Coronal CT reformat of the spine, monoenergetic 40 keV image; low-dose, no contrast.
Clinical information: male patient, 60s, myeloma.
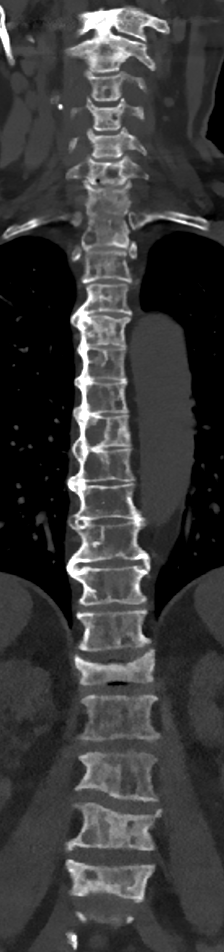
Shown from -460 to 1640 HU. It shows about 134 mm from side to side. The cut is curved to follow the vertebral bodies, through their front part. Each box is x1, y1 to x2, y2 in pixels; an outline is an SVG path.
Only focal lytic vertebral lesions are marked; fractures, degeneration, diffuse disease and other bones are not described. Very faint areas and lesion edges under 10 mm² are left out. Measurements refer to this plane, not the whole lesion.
The image shows C1 to L5.
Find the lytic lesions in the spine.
10 x 6 mm focal osteolytic lesion, at x1=98 y1=43 x2=112 y2=53.
6 x 3 mm focal osteolytic lesion, at x1=105 y1=89 x2=110 y2=97.
10 x 6 mm focal osteolytic lesion, at x1=105 y1=167 x2=119 y2=177.
9 x 7 mm focal osteolytic lesion, at x1=84 y1=231 x2=95 y2=244.
7 x 5 mm focal osteolytic lesion, at x1=110 y1=221 x2=120 y2=231.
5 x 3 mm focal osteolytic lesion, at x1=90 y1=268 x2=95 y2=275.
6 x 5 mm focal osteolytic lesion, in 2 parts (size of the first), x1=116 y1=265 x2=123 y2=275 and x1=118 y1=257 x2=124 y2=262.
5 x 3 mm focal osteolytic lesion, at x1=116 y1=300 x2=121 y2=307.
8 x 3 mm focal osteolytic lesion, at x1=116 y1=324 x2=120 y2=337.
15 x 9 mm focal osteolytic lesion, in 2 parts (size of the first), x1=89 y1=359 x2=114 y2=375 and x1=88 y1=351 x2=97 y2=355.
15 x 10 mm focal osteolytic lesion, at x1=87 y1=386 x2=108 y2=403.
6 x 5 mm focal osteolytic lesion, at x1=114 y1=400 x2=121 y2=409.
18 x 11 mm focal osteolytic lesion, at x1=85 y1=419 x2=105 y2=444.
11 x 5 mm focal osteolytic lesion, at x1=111 y1=422 x2=118 y2=438.
16 x 11 mm focal osteolytic lesion, in 2 parts (size of the first), x1=83 y1=453 x2=102 y2=478 and x1=109 y1=455 x2=125 y2=476.
27 x 16 mm focal osteolytic lesion, outline M122 488L125 490L128 513L123 510L121 514L120 509H116L112 512L106 509L103 510L102 508H98L95 503L92 505V511V506L90 504L87 505L85 502L88 495L98 490L100 493L105 490H116L120 495V499L123 500L125 497L122 493Z.
22 x 14 mm focal osteolytic lesion, at x1=98 y1=527 x2=131 y2=551.
7 x 5 mm focal osteolytic lesion, at x1=121 y1=636 x2=131 y2=643.
17 x 9 mm focal osteolytic lesion, in 3 parts (size of the first), x1=121 y1=766 x2=136 y2=793, x1=134 y1=755 x2=147 y2=794 and x1=102 y1=755 x2=121 y2=764.
18 x 7 mm focal osteolytic lesion, in 2 parts (size of the first), x1=98 y1=812 x2=110 y2=840 and x1=82 y1=827 x2=95 y2=843.
5 x 3 mm focal osteolytic lesion, at x1=129 y1=837 x2=134 y2=842.
8 x 5 mm focal osteolytic lesion, at x1=85 y1=871 x2=97 y2=878.
15 x 10 mm focal osteolytic lesion, at x1=110 y1=869 x2=134 y2=885.